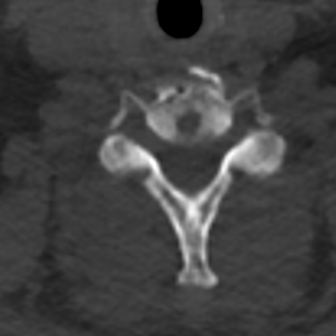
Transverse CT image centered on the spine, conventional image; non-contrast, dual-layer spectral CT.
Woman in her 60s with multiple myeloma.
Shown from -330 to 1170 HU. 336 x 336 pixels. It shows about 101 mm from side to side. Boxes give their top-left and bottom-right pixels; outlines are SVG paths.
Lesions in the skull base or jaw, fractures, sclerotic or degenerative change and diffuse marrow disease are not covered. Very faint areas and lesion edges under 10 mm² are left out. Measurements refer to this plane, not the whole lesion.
Region: cervical spine.
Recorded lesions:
Focal osteolytic lesion, 8 x 6 mm, at x1=176 y1=111 x2=200 y2=135.